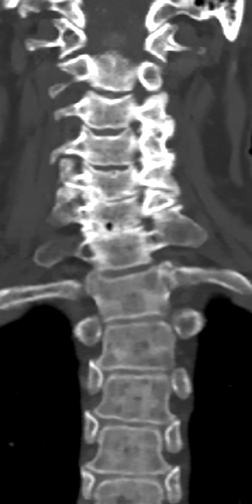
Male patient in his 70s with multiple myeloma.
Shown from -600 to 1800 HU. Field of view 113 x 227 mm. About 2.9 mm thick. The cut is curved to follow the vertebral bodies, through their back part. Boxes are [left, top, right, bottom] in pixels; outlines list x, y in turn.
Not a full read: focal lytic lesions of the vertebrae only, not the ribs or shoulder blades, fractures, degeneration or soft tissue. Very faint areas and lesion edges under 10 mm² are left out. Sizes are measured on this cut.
Spine CT, coronal reformat, monoenergetic 40 keV image; low-dose technique without contrast.
Vertebrae in view: C1 to T5.
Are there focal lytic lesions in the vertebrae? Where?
Osteolytic lesion, 6 by 4 mm, at [81, 246, 90, 256]. Osteolytic lesion, partly visible, at [115, 495, 125, 503].
Total: two osteolytic lesions.